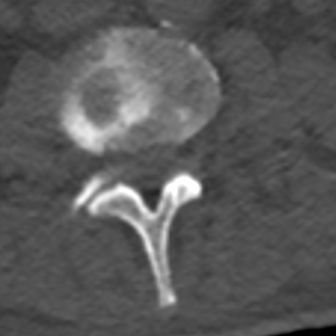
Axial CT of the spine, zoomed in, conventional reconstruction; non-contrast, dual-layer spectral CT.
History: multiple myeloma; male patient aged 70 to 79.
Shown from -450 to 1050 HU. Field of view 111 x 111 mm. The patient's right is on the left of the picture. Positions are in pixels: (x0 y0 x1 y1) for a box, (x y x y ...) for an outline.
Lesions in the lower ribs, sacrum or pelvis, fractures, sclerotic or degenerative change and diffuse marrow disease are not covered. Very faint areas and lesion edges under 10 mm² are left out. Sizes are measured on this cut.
Lumbar spine.
Levels in the slice: L3 and L4.
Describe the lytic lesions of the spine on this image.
No focal lytic lesion is marked on this image.